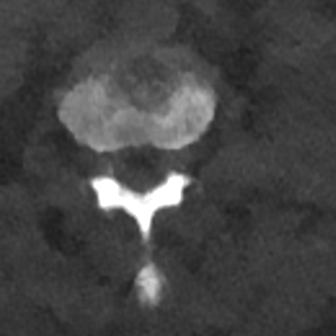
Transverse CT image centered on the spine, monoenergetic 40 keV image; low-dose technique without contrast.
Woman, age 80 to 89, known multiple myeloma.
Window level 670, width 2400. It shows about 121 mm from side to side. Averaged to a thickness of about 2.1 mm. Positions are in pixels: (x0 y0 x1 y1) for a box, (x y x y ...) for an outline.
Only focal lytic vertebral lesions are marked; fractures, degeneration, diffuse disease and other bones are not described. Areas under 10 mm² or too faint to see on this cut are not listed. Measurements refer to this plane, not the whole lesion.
Region: lumbar spine.
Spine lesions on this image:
No lytic lesion is recorded on this cut.